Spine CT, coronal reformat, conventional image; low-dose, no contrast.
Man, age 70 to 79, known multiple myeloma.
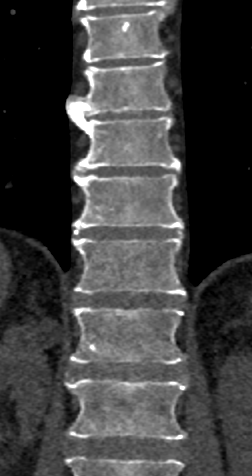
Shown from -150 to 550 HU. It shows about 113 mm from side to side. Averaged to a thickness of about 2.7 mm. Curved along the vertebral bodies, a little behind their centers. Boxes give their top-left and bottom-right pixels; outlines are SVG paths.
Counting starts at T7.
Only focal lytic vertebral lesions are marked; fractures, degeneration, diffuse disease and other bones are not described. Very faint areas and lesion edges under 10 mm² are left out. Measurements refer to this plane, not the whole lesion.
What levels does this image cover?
Levels shown: T7 to L3.
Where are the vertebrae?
T7: x1=76 y1=0 x2=163 y2=8
T8: x1=80 y1=11 x2=166 y2=61
T9: x1=68 y1=62 x2=171 y2=113
T10: x1=68 y1=112 x2=179 y2=168
T11: x1=74 y1=174 x2=182 y2=232
T12: x1=73 y1=237 x2=185 y2=294
L1: x1=71 y1=308 x2=183 y2=363
L2: x1=66 y1=379 x2=185 y2=439
L3: x1=66 y1=457 x2=183 y2=475
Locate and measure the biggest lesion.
No lytic lesion was outlined on this cut.